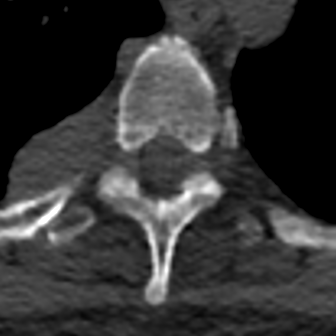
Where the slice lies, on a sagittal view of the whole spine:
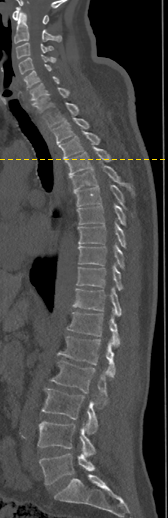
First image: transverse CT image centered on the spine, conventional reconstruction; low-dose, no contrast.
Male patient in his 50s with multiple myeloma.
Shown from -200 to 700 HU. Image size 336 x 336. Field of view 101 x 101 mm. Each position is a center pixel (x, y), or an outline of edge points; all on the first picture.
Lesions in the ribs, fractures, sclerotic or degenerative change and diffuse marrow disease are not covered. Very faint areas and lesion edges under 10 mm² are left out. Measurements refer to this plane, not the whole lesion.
Levels in the slice: T4 and T5.
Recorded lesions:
No lytic lesion is recorded on this cut.